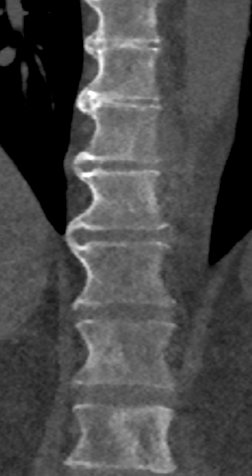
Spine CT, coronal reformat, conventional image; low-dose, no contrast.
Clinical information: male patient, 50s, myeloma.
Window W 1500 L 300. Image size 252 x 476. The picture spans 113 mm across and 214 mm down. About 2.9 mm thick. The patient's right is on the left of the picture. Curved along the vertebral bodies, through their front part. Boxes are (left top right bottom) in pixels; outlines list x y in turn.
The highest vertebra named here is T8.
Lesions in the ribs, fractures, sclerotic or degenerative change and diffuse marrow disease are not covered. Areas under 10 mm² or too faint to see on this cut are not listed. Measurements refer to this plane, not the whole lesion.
Vertebrae in view: T8 to L2.
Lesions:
Focal osteolytic lesion, 10 by 5 mm, at (124 55 137 75). 12 by 8 mm focal osteolytic lesion, at (88 429 107 454). 12 by 4 mm focal osteolytic lesion, at (140 425 149 452).
Summary: three focal osteolytic lesions.